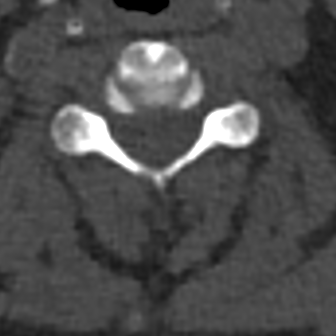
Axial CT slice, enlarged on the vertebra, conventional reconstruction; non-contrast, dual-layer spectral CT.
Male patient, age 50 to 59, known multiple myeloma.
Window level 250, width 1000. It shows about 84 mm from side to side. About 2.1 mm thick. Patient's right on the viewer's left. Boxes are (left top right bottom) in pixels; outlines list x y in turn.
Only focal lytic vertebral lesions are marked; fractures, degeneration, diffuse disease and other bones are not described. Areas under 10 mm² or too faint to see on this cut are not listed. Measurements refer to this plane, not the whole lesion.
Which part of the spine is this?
Cervical spine.
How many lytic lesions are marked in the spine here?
No focal lytic lesion is marked on this image.